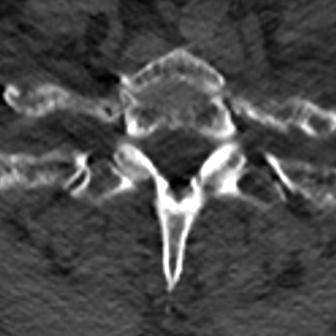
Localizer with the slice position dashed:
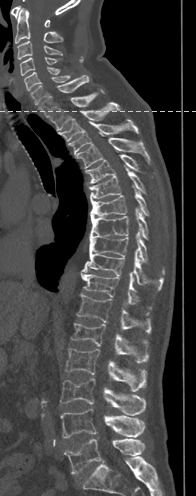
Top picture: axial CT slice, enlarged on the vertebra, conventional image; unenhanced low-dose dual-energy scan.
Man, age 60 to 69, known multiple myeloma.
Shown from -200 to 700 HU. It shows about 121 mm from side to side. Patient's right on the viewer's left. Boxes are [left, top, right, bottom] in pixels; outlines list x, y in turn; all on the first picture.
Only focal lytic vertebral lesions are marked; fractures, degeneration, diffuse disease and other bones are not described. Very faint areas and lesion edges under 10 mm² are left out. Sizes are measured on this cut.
The slice cuts parts of C7, T1 and T2.
Recorded lesions:
6 x 5 mm lytic lesion, at [139, 108, 156, 121]. Lytic lesion, 9 x 6 mm, outline [205, 103, 216, 109, 216, 115, 210, 121, 198, 124, 196, 123, 196, 114].
In all, two lytic lesions on this image. Largest: 9 x 6 mm.